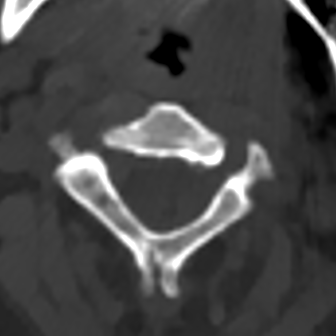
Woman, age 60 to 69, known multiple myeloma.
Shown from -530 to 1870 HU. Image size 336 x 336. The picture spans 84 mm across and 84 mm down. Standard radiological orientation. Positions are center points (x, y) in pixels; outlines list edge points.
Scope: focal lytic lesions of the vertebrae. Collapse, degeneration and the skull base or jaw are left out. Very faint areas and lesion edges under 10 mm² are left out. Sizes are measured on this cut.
Spine CT, axial close-up, 40 keV virtual monoenergetic image; non-contrast, dual-layer spectral CT.
Level: C2.
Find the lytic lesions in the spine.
No lytic lesion is recorded on this cut.